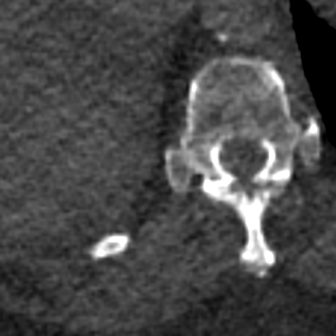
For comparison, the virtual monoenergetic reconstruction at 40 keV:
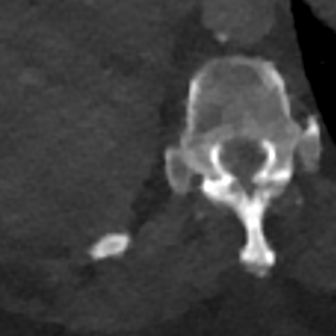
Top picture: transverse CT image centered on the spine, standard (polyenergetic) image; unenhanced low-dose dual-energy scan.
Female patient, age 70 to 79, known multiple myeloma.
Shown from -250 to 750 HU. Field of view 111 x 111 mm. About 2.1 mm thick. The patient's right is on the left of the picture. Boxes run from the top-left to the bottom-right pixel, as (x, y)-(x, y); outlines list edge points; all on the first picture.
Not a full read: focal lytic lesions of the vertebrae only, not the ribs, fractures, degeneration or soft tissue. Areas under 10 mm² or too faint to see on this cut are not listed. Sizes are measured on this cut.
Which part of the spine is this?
Thoracic spine.
The slice cuts parts of T10 and T11.
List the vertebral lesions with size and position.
- Focal osteolytic lesion, 11 mm, at (198, 104)-(224, 132).